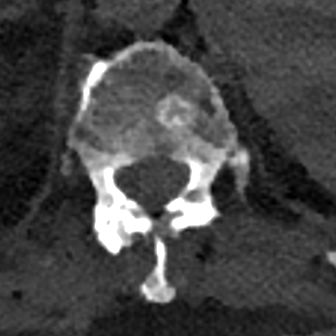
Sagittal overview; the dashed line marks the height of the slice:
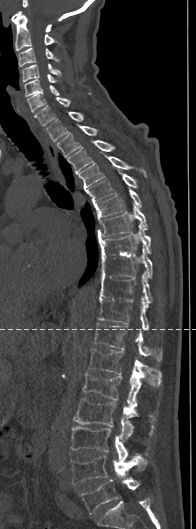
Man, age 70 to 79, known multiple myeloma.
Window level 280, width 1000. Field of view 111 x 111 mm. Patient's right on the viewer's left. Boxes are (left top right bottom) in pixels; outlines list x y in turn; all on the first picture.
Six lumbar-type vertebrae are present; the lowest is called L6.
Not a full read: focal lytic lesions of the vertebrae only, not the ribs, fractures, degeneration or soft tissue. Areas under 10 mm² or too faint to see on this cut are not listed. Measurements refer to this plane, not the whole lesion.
Top picture: transverse CT image centered on the spine, monoenergetic 40 keV image; non-contrast, dual-layer spectral CT.
The slice cuts parts of T11 and T12.
The vertebra's cross-section is at (69 42 237 251).
Lesions:
4 x 4 mm osteolytic lesion, at (75 128 88 139).
8 x 6 mm osteolytic lesion, at (164 69 186 90).
6 x 4 mm osteolytic lesion, at (199 98 213 115).